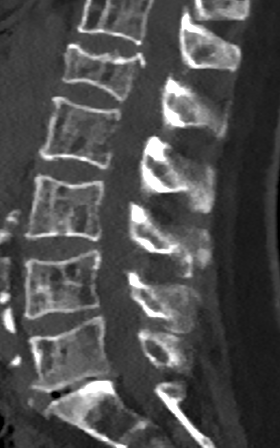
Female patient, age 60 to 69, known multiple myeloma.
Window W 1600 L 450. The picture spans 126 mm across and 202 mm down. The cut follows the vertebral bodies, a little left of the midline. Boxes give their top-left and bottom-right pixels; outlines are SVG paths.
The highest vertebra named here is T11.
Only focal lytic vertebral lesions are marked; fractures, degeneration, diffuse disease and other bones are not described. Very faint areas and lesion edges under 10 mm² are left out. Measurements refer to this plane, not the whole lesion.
Spine CT, sagittal reformat, 40 keV virtual monoenergetic image; unenhanced low-dose dual-energy scan.
The image shows T11 to L5.
Vertebrae:
T11: x1=195 y1=0 x2=248 y2=18; T12: x1=78 y1=0 x2=240 y2=70; L1: x1=63 y1=44 x2=227 y2=134; L2: x1=41 y1=97 x2=214 y2=208; L3: x1=26 y1=176 x2=209 y2=276; L4: x1=24 y1=251 x2=172 y2=318; L5: x1=30 y1=317 x2=179 y2=392
Lesions:
Partly shown focal osteolytic lesion, in 2 parts, x1=86 y1=0 x2=105 y2=27 and x1=108 y1=8 x2=117 y2=26.
0.8 x 0.4 cm focal osteolytic lesion, at x1=102 y1=65 x2=111 y2=80.
1.7 x 0.6 cm focal osteolytic lesion, in 3 parts (size of the first), x1=71 y1=121 x2=91 y2=152, x1=93 y1=139 x2=109 y2=155 and x1=56 y1=112 x2=64 y2=137.
1.8 x 0.9 cm focal osteolytic lesion, outline M59 200L65 201L70 210L76 209L78 211H85V225L81 232L76 230L79 217H72V214L65 212V206L63 204H57Z.
1.7 x 0.7 cm focal osteolytic lesion, in 3 parts (size of the first), x1=78 y1=268 x2=94 y2=304, x1=50 y1=268 x2=62 y2=290 and x1=65 y1=263 x2=77 y2=277.
1.4 x 0.7 cm focal osteolytic lesion, in 2 parts (size of the first), x1=39 y1=340 x2=53 y2=371 and x1=59 y1=349 x2=66 y2=359.
1.3 x 0.6 cm focal osteolytic lesion, at x1=84 y1=327 x2=96 y2=354.
0.8 x 0.4 cm focal osteolytic lesion, at x1=151 y1=346 x2=165 y2=360.